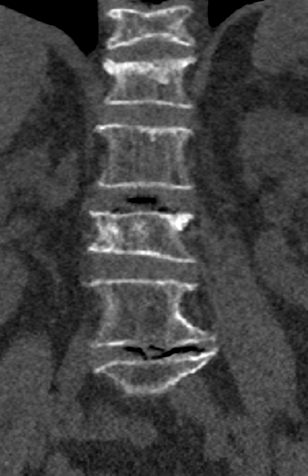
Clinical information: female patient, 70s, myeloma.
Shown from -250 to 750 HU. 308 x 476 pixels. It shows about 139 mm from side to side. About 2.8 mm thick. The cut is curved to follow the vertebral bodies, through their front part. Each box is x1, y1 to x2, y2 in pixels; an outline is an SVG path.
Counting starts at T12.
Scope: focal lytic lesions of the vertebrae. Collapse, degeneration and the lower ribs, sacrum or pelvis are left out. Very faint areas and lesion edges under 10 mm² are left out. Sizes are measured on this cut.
Coronal CT reformat of the spine, conventional image; non-contrast, dual-layer spectral CT.
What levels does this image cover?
Levels shown: T12 to L5.
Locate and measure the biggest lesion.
Focal osteolytic lesion, 10 mm, at x1=131 y1=369 x2=148 y2=384.
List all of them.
- Focal osteolytic lesion, 8 mm, at x1=158 y1=84 x2=174 y2=100.
- Focal osteolytic lesion, 6 mm, at x1=172 y1=172 x2=179 y2=183.
- Focal osteolytic lesion, 10 mm, at x1=131 y1=369 x2=148 y2=384.